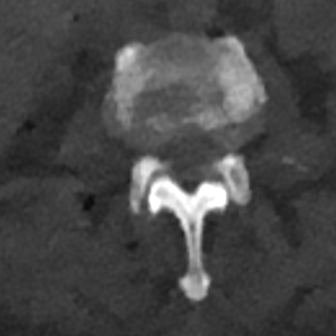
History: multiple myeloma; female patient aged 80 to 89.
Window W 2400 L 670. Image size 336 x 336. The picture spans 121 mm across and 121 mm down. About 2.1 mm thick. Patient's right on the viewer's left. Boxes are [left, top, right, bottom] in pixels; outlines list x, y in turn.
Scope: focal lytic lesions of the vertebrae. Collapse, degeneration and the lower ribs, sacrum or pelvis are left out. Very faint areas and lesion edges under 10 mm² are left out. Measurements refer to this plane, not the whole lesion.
Axial CT of the spine, zoomed in, virtual monoenergetic reconstruction at 40 keV; low-dose technique without contrast.
Lumbar spine.
The slice cuts parts of L2 and L3.
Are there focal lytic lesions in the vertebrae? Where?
No lytic lesion is recorded on this cut.